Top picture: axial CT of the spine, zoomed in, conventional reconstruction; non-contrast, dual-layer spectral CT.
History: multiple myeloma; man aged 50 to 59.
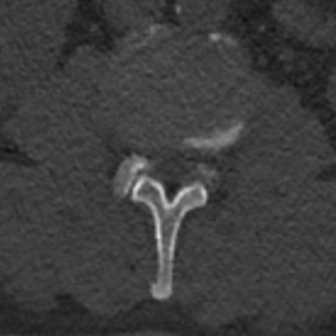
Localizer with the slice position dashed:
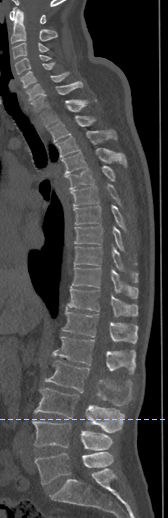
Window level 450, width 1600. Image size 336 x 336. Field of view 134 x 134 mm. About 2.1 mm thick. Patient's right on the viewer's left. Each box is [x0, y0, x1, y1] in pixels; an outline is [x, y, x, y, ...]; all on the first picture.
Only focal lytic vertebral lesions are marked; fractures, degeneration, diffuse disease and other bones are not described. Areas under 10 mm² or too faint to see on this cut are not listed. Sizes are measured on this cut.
Levels in the slice: L3 and L4.
Recorded lesions:
No focal lytic lesion is marked on this image.